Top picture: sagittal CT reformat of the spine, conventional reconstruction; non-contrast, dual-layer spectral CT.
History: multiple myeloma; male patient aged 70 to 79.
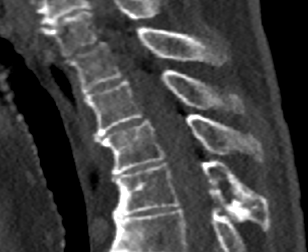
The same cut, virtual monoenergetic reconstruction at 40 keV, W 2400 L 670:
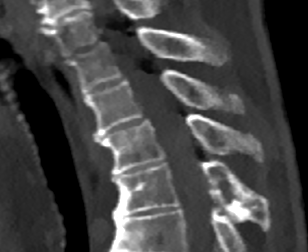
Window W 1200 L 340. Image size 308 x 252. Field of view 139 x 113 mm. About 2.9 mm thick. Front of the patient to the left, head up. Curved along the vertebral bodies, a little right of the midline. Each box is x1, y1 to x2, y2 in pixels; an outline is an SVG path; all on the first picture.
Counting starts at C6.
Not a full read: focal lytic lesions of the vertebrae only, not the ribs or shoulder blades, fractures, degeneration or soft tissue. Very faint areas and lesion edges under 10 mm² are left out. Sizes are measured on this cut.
Levels shown: C6 to T5.
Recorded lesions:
Osteolytic lesion, 8 mm, at x1=60 y1=26 x2=67 y2=42. Osteolytic lesion, 5 mm, at x1=156 y1=233 x2=163 y2=243.
Summary: two osteolytic lesions. The largest measures 8 mm.